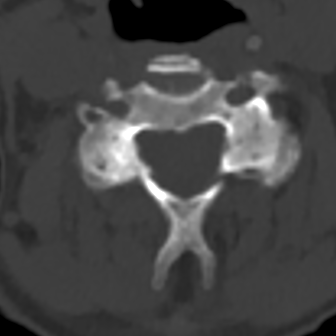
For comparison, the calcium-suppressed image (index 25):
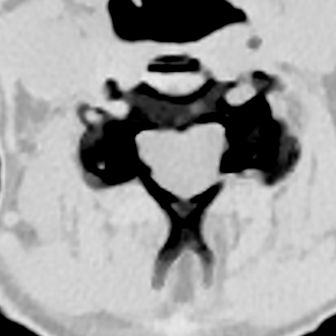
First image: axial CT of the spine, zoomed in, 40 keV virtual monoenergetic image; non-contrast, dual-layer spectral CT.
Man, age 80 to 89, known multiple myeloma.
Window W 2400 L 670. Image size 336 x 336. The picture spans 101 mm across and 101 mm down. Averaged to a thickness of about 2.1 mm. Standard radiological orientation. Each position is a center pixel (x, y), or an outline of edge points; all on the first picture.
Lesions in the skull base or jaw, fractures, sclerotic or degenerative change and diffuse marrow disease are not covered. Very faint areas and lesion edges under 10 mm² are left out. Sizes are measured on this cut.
Region: cervical spine.
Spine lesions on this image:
No lytic lesion was outlined on this cut.